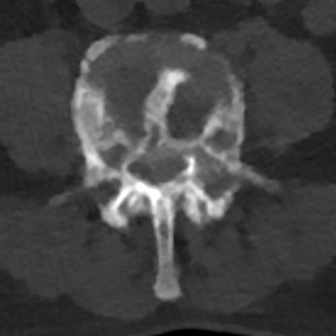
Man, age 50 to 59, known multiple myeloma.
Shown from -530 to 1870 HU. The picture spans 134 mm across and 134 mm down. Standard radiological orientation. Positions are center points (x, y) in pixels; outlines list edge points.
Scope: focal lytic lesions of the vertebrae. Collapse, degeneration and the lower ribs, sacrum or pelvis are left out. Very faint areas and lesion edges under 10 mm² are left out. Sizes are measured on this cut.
Axial CT slice, enlarged on the vertebra, virtual monoenergetic reconstruction at 40 keV; low-dose, no contrast.
The slice lies in the lumbar spine.
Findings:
Osteolytic lesion, 0.9 x 0.7 cm, at center (105, 193). Osteolytic lesion, 1.0 x 0.6 cm, seen as 2 separate areas, of which the first was measured, center (115, 155) and center (155, 135). Osteolytic lesion, 1.3 x 0.6 cm, outline (227, 174) (235, 178) (231, 185) (219, 190) (214, 198) (210, 196) (205, 190) (205, 186) (216, 182) (218, 178). 1.0 x 0.6 cm osteolytic lesion, at center (224, 139).
Total: four osteolytic lesions. The largest measures 1.3 x 0.6 cm.